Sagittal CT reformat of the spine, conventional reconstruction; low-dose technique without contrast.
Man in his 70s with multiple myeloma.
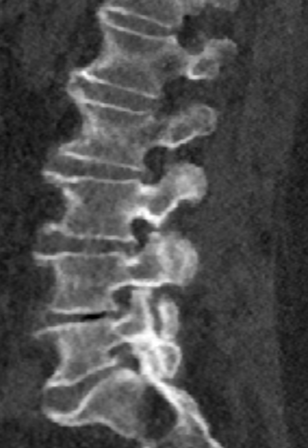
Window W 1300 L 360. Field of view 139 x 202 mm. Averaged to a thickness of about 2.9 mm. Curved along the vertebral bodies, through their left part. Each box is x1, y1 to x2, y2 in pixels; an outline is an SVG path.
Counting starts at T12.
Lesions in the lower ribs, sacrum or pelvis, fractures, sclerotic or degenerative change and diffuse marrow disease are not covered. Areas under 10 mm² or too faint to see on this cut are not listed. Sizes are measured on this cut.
Levels shown: T12 to L5.
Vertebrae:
T12: x1=101 y1=0 x2=237 y2=27
L1: x1=69 y1=10 x2=235 y2=98
L2: x1=58 y1=89 x2=216 y2=170
L3: x1=43 y1=162 x2=205 y2=261
L4: x1=33 y1=232 x2=196 y2=336
L5: x1=35 y1=291 x2=181 y2=388
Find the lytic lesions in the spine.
No focal lytic lesion is marked on this image.